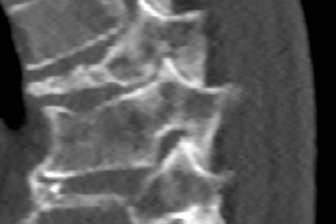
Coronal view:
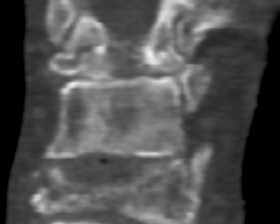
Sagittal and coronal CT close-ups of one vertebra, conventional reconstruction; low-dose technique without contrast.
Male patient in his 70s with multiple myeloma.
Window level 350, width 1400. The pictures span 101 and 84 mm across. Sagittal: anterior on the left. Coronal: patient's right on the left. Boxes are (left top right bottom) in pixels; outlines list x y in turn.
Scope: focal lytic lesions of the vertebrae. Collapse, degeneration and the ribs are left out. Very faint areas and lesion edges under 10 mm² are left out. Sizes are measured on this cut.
Region: thoracic spine.
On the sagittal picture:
9 x 5 mm focal lytic lesion, at (63 125 88 145).
16 x 12 mm focal lytic lesion, at (99 104 150 150); about 110 HU inside.
12 x 10 mm focal lytic lesion, outline (157 180 163 182 160 197 167 204 178 205 159 215 142 213 138 204 151 184); about 60 HU inside.
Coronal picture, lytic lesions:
- 12 x 5 mm focal lytic lesion, at (67 95 82 135); about 80 HU inside.
- 7 x 4 mm focal lytic lesion, at (44 178 62 199).
- 8 x 6 mm focal lytic lesion, at (165 177 186 203).
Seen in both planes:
The lesion at (99 104 150 150) (sagittal) is the one at (67 95 82 135) (coronal).
Sagittal (138 180 178 215) matches coronal (44 178 62 199).